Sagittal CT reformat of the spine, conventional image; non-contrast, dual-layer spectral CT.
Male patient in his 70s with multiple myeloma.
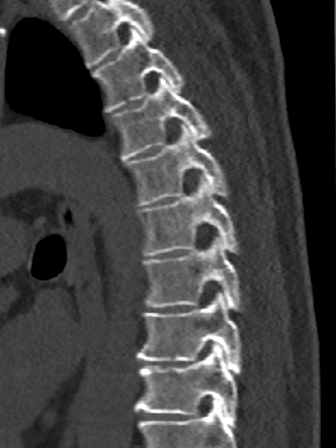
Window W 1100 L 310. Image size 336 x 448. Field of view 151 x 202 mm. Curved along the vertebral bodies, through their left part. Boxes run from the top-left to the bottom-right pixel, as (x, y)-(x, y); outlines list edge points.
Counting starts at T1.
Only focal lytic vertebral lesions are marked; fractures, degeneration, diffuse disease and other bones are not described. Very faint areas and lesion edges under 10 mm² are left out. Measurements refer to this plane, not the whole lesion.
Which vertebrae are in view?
Levels shown: T1 to T10.
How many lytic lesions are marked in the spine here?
Two focal lytic lesions.
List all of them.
- Focal lytic lesion, 5 by 3 mm, at (133, 113)-(143, 119).
- Focal lytic lesion, 7 by 3 mm, at (194, 321)-(209, 328).